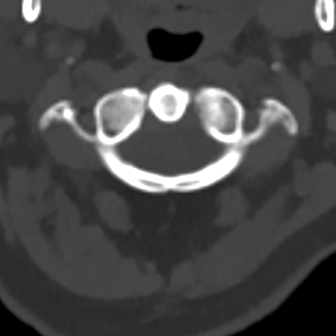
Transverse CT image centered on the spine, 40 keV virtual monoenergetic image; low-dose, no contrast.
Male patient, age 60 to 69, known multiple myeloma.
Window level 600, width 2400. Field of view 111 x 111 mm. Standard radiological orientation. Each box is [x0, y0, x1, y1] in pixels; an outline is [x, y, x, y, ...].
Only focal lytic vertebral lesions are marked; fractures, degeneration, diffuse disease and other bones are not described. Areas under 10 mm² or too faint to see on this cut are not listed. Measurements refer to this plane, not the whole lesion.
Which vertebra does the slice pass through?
The slice cuts parts of C1 and C2.
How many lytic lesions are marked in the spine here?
No lytic lesion is recorded on this cut.